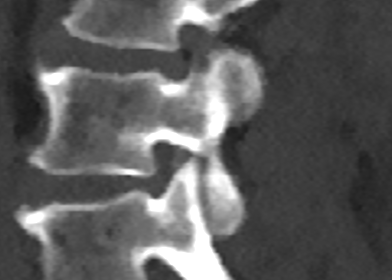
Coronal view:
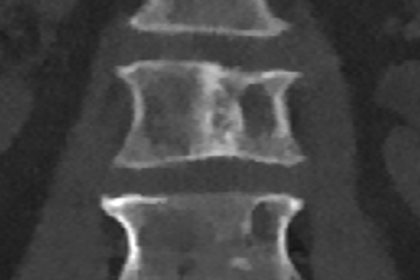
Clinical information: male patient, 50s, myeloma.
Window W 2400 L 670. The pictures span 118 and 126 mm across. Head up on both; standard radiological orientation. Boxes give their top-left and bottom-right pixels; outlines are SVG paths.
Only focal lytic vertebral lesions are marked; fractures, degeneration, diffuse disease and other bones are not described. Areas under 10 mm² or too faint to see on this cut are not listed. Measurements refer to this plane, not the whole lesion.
Spine CT, one level in sagittal and coronal reformats, 40 keV virtual monoenergetic image; low-dose, no contrast.
Lumbar spine.
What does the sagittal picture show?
- Partly shown osteolytic lesion, at x1=134 y1=0 x2=159 y2=6.
- 1.4 x 0.5 cm osteolytic lesion, outline M74 103L87 104L89 111L82 121L83 147L77 146L72 140L71 130L75 123L72 118Z.
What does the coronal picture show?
- 1.3 x 0.6 cm osteolytic lesion, outline M148 97L155 98L162 106L159 114L153 118L155 140L148 134L145 122L147 109L144 103Z.
- 1.6 x 1.0 cm osteolytic lesion, outline M253 84H259L261 92L270 99L274 128L269 133L252 134L246 128L242 117L239 97Z.
- 1.2 x 0.7 cm osteolytic lesion, outline M261 203L274 219L272 243L257 239L252 234V211Z.
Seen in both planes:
The lesion at x1=71 y1=103 x2=89 y2=147 (sagittal) is the one at x1=144 y1=97 x2=162 y2=140 (coronal): 6 mm front to back, 6 mm side to side, 13 mm tall.